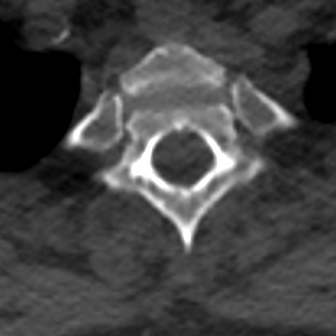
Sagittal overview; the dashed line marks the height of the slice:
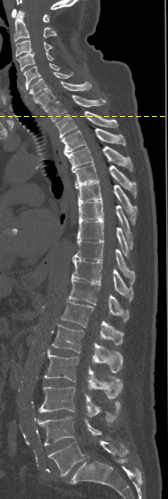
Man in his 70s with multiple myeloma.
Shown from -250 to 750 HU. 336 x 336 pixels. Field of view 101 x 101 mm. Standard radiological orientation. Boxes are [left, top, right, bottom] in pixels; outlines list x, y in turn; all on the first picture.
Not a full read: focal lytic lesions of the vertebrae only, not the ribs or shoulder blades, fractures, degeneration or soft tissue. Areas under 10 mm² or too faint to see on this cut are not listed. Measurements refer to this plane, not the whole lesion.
Top picture: transverse CT image centered on the spine, conventional image; non-contrast, dual-layer spectral CT.
Levels in the slice: T1 and T2.
Spine lesions on this image:
No lytic lesion was outlined on this cut.